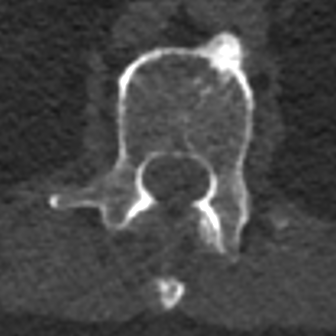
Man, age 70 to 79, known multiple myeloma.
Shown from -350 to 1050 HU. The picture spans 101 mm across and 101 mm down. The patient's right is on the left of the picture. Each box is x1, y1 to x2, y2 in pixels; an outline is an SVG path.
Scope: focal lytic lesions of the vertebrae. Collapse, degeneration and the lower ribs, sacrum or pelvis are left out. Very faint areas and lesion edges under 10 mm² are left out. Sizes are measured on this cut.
Axial CT slice, enlarged on the vertebra, conventional reconstruction; low-dose, no contrast.
Thoracic and lumbar spine.
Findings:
| Label | Size on this cut | Position |
|---|---|---|
| focal osteolytic lesion | 1.0 x 0.6 cm | x1=173 y1=57 x2=206 y2=76 |